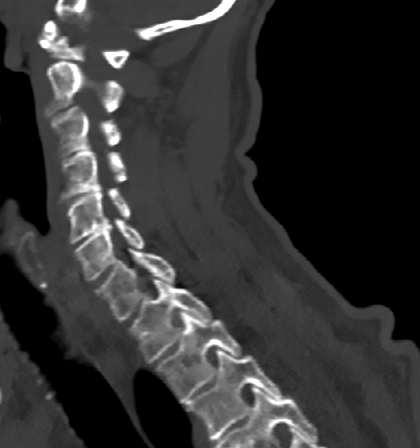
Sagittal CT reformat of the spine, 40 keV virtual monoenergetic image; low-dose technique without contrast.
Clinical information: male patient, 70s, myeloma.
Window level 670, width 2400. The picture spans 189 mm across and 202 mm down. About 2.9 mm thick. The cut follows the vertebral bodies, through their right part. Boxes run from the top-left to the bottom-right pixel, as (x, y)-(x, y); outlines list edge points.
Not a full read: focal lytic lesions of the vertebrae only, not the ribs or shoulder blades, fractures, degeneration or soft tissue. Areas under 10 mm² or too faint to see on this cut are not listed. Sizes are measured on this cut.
Levels shown: C1 to T5.
Vertebrae:
C1: (38, 22)-(128, 67); C2: (47, 62)-(122, 111); C3: (51, 106)-(120, 154); C4: (62, 150)-(126, 198); C5: (69, 189)-(128, 242); C6: (75, 219)-(144, 281); C7: (97, 250)-(174, 321); T1: (131, 280)-(211, 362); T2: (156, 313)-(241, 402); T3: (186, 351)-(281, 439); T4: (214, 388)-(317, 447); T5: (290, 429)-(325, 447)
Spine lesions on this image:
[{"label": "focal osteolytic lesion", "size": "6 by 3 mm", "location": "(59, 123)-(71, 130)"},
{"label": "focal osteolytic lesion", "size": "6 by 5 mm", "location": "(116, 300)-(128, 313)"},
{"label": "focal osteolytic lesion", "size": "8 by 6 mm", "location": "(182, 353)-(200, 366)"},
{"label": "focal osteolytic lesion", "size": "partly visible", "location": "(255, 438)-(263, 447)"}]